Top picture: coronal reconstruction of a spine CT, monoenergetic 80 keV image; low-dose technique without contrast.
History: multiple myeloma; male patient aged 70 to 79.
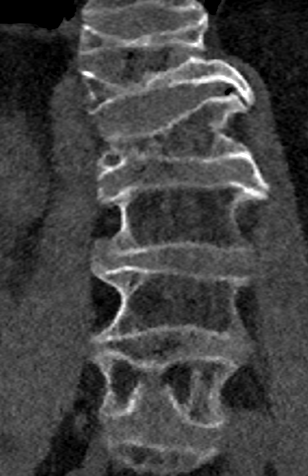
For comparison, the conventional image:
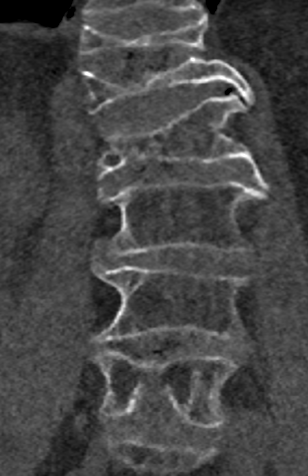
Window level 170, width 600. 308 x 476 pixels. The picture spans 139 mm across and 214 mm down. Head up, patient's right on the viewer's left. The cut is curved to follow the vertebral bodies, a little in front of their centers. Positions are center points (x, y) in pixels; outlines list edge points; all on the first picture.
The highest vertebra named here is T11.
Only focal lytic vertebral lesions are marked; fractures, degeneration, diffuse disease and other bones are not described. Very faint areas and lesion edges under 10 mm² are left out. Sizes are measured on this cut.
The image shows T11 to L5.
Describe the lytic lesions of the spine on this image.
[{"label": "focal lytic lesion", "size": "5 mm", "location": "center (95, 42)"},
{"label": "focal lytic lesion", "size": "8 mm", "location": "in 2 parts (size of the first), center (94, 85) and center (97, 101)"},
{"label": "focal lytic lesion", "size": "6 mm", "location": "center (112, 160)"},
{"label": "focal lytic lesion", "size": "6 mm", "location": "center (140, 145)"},
{"label": "focal lytic lesion", "size": "11 mm", "location": "in 3 parts (size of the first), center (203, 143), center (199, 115) and center (174, 140)"},
{"label": "focal lytic lesion", "size": "49 mm", "location": "outline (224, 189) (231, 192) (231, 199) (218, 207) (225, 210) (226, 226) (233, 235) (229, 242) (192, 239) (148, 242) (140, 238) (139, 232) (152, 228) (134, 227) (134, 219) (128, 214) (130, 204) (138, 198) (149, 204) (157, 194) (162, 199) (161, 216) (145, 221) (155, 223) (157, 228) (175, 229) (181, 224) (179, 216) (170, 213) (171, 210) (178, 204) (198, 204) (195, 198) (174, 200) (169, 197) (198, 192) (217, 196)"},
{"label": "focal lytic lesion", "size": "24 mm", "location": "outline (160, 275) (163, 276) (161, 295) (165, 302) (159, 313) (164, 317) (158, 317) (156, 320) (163, 322) (156, 326) (147, 326) (141, 322) (143, 318) (128, 306) (128, 301) (130, 295) (145, 282) (156, 279)"},
{"label": "focal lytic lesion", "size": "20 mm", "location": "in 3 parts (size of the first), center (128, 381), center (175, 381) and center (195, 414)"},
{"label": "focal lytic lesion", "size": "7 mm", "location": "center (207, 378)"}]